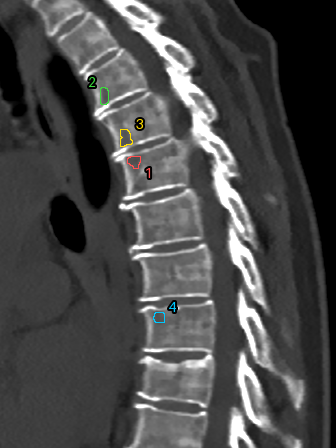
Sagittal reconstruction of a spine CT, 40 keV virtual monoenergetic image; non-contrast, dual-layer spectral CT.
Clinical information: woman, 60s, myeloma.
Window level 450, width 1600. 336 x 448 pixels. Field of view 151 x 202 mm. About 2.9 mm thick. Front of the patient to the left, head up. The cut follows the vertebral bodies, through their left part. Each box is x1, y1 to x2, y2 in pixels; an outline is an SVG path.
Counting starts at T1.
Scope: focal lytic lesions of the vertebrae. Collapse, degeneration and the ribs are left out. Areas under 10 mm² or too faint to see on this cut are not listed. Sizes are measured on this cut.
Vertebrae in view: T1 to T10.
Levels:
T1: x1=32 y1=0 x2=83 y2=35
T2: x1=58 y1=0 x2=159 y2=72
T3: x1=84 y1=27 x2=193 y2=114
T4: x1=99 y1=67 x2=217 y2=155
T5: x1=117 y1=114 x2=237 y2=199
T6: x1=121 y1=169 x2=254 y2=249
T7: x1=134 y1=230 x2=265 y2=304
T8: x1=142 y1=294 x2=300 y2=406
T9: x1=138 y1=355 x2=300 y2=447
T10: x1=128 y1=404 x2=255 y2=447
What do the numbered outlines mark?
1. 6 x 5 mm osteolytic lesion, at x1=128 y1=157 x2=139 y2=167.
2. 7 x 3 mm osteolytic lesion, at x1=101 y1=88 x2=107 y2=103.
3. 7 x 5 mm osteolytic lesion, at x1=121 y1=130 x2=131 y2=145.
4. 5 x 4 mm osteolytic lesion, at x1=154 y1=313 x2=163 y2=321.